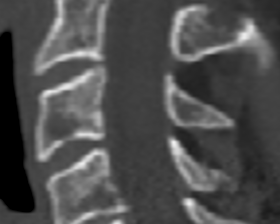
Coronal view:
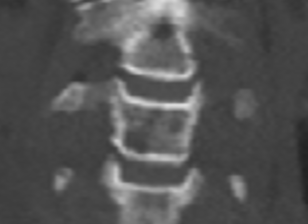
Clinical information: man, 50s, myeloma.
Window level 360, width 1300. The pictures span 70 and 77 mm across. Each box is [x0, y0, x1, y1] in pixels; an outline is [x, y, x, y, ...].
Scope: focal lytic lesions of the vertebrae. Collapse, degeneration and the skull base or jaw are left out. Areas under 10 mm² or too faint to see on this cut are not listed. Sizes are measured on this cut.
Sagittal and coronal CT close-ups of one vertebra, standard (polyenergetic) image; low-dose technique without contrast.
The pictures show the cervical spine.
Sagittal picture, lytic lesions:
[{"label": "focal lytic lesion", "size": "8 x 6 mm", "location": "[47, 114, 77, 137]"},
{"label": "focal lytic lesion", "size": "9 x 6 mm", "location": "[79, 186, 112, 209]"}]
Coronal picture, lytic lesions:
[{"label": "focal lytic lesion", "size": "6 x 4 mm", "location": "[153, 22, 175, 38]"},
{"label": "focal lytic lesion", "size": "9 x 6 mm", "location": "[126, 120, 154, 150]"}]
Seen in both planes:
The lesion at [47, 114, 77, 137] (sagittal) is the one at [126, 120, 154, 150] (coronal): 8 mm front to back, 7 mm side to side, 8 mm tall.